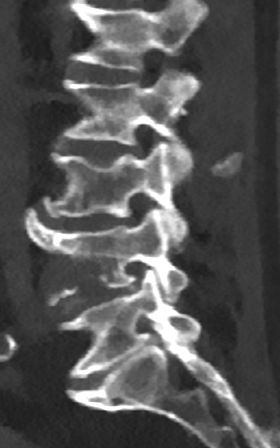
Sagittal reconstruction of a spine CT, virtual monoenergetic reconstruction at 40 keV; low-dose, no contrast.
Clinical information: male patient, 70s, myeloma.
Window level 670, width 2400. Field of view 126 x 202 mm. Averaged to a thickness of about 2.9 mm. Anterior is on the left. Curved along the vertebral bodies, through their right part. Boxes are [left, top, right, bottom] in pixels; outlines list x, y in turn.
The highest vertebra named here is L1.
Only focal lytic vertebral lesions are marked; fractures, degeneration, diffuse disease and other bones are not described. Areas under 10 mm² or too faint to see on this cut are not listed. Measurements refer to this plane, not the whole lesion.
Vertebrae in view: L1 to L5.
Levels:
L1: [70, 0, 206, 93]; L2: [64, 70, 236, 173]; L3: [44, 142, 186, 245]; L4: [25, 208, 186, 304]; L5: [60, 269, 200, 377]
Recorded lesions:
Osteolytic lesion, 2.2 x 1.2 cm, at [83, 174, 127, 202]. 1.5 x 1.0 cm osteolytic lesion, at [83, 258, 115, 279].
In all, two osteolytic lesions on this image. The largest measures 2.2 x 1.2 cm.